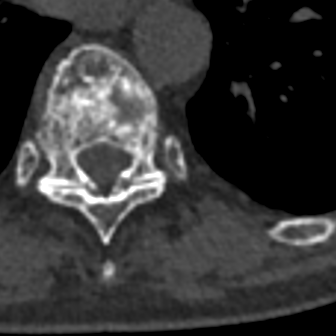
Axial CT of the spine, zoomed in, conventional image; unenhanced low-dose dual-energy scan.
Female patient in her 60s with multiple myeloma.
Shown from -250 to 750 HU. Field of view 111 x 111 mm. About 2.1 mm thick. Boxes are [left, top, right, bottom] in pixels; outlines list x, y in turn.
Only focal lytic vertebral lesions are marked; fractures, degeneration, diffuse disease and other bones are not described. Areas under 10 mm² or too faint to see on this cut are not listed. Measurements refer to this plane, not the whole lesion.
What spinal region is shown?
The slice lies in the thoracic spine.
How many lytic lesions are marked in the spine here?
One focal lytic lesion.
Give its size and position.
- Focal lytic lesion, 7 x 4 mm, at [86, 62, 105, 74].